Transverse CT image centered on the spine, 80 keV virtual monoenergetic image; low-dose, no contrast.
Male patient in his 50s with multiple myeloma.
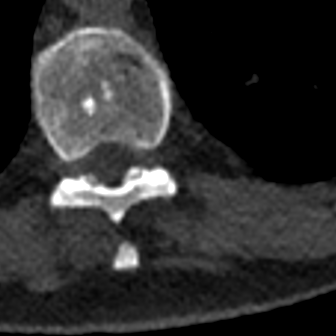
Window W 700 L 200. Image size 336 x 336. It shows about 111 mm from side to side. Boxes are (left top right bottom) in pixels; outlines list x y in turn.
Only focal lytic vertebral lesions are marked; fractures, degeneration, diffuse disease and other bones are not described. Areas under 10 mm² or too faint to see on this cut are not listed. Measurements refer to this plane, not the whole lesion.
Thoracic spine.
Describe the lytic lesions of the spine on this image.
Lytic lesion, 11 by 7 mm, at (113 54 144 74).
Total: one lytic lesion.